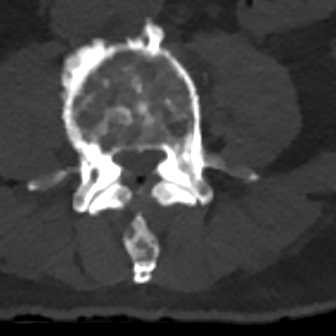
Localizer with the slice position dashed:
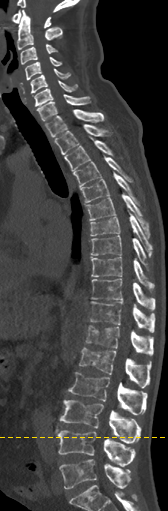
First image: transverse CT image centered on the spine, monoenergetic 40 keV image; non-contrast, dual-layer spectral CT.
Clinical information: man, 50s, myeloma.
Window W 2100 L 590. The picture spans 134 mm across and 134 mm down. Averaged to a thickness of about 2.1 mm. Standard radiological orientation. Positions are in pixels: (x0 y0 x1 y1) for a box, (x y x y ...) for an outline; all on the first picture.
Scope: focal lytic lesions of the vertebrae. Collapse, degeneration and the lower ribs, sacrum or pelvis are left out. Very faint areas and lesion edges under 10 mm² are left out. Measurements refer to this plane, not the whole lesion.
The slice cuts parts of L3 and L4.
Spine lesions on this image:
| Finding | Size | Location |
|---|---|---|
| focal lytic lesion | 25 x 14 mm | seen as 4 separate areas, of which the first was measured, outline (88 79 97 81 104 90 107 90 111 84 117 81 121 81 122 86 113 104 108 104 105 100 101 103 103 106 103 117 93 127 82 128 78 125 78 112 87 108 93 109 94 99 97 95 97 92 92 90 77 105 75 104 75 99 85 91 85 84), outline (134 114 143 115 141 134 131 144 126 144 121 139 107 151 104 151 99 139 108 132 109 120 116 120 123 126 130 126), outline (181 81 183 81 188 91 187 109 191 113 193 120 186 125 186 134 183 137 174 137 166 127 163 115 159 111 152 113 149 110 149 106 153 102 158 102 167 108 175 121 185 119 187 113 182 109 182 96 178 91) and (99 52 133 78) |
| focal lytic lesion | 9 x 7 mm | (139 62 157 80) |